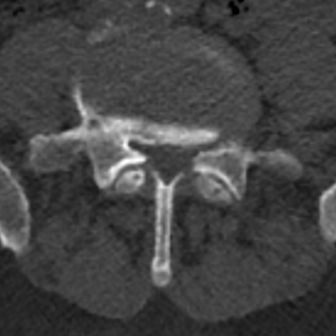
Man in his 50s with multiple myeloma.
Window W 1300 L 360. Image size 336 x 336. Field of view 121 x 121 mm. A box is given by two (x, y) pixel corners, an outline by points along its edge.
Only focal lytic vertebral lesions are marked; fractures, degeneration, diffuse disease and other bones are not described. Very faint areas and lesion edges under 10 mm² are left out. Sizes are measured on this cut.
Axial CT of the spine, zoomed in, conventional image; low-dose, no contrast.
The slice lies in the lumbar spine.
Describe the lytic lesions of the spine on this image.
No lytic lesion is recorded on this cut.